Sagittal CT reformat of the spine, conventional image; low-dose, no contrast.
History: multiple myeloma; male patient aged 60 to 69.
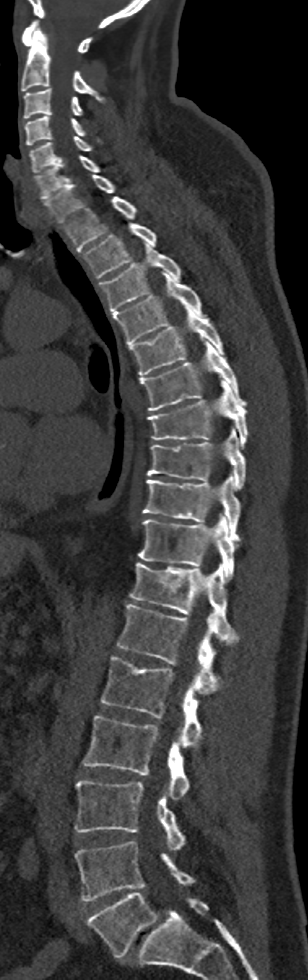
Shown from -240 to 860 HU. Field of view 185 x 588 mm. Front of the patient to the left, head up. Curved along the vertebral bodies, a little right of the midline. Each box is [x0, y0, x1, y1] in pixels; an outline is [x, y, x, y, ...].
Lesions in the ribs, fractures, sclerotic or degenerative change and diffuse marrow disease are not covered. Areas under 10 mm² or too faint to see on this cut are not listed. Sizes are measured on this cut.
Vertebrae in view: C1 to L5.
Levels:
C1: [23, 21, 90, 52]; C2: [21, 30, 104, 101]; C3: [23, 88, 81, 117]; C4: [24, 117, 83, 144]; C5: [29, 137, 90, 172]; C6: [34, 155, 98, 198]; C7: [44, 175, 114, 222]; T1: [65, 197, 135, 250]; T2: [84, 224, 157, 278]; T3: [99, 244, 179, 310]; T4: [112, 273, 201, 344]; T5: [130, 309, 223, 374]; T6: [140, 342, 245, 411]; T7: [148, 381, 247, 446]; T8: [148, 429, 245, 489]; T9: [143, 475, 240, 539]; T10: [138, 517, 235, 579]; T11: [130, 563, 231, 637]; T12: [117, 604, 238, 692]; L1: [101, 657, 201, 746]; L2: [83, 716, 188, 798]; L3: [75, 782, 184, 849]; L4: [75, 842, 194, 900]; L5: [88, 893, 155, 956]
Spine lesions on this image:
Focal lytic lesion, 5 mm, at [186, 465, 192, 472].
Focal lytic lesion, 7 mm, at [153, 493, 160, 503].
Focal lytic lesion, 10 mm, at [168, 536, 177, 551].
Focal lytic lesion, 7 mm, at [179, 583, 188, 594].
Focal lytic lesion, 8 mm, at [112, 737, 121, 748].
Focal lytic lesion, 6 mm, at [83, 859, 88, 868].